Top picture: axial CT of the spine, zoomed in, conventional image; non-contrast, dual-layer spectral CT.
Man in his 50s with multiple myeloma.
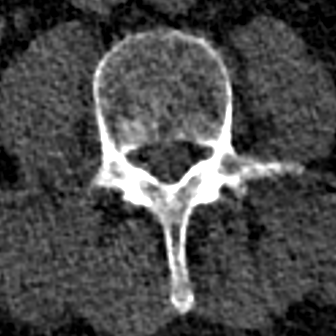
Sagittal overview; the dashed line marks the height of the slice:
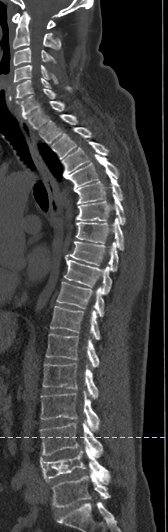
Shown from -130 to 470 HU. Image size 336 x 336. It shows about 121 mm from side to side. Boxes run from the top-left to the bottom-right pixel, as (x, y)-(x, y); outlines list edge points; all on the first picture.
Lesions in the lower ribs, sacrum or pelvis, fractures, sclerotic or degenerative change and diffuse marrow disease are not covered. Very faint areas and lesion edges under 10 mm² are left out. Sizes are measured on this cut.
The slice passes through L3.
Lesions:
11 x 8 mm osteolytic lesion, at (107, 95)-(130, 121); mean about 20 HU. 13 x 7 mm osteolytic lesion, at (197, 87)-(219, 118); mean about -10 HU.
Total: two osteolytic lesions. Largest: 13 x 7 mm.